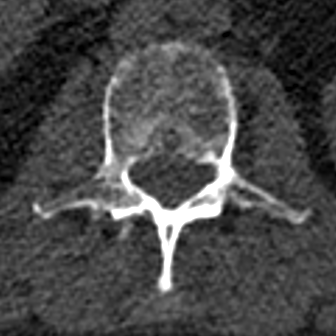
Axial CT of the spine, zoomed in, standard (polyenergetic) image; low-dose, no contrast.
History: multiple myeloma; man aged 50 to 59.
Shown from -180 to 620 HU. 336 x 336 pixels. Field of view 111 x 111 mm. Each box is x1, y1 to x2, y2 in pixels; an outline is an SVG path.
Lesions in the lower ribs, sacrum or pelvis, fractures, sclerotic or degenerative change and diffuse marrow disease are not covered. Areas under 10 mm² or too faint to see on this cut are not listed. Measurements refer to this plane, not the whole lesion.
The slice lies in the lumbar spine.
This is L2.
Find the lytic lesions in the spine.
Lytic lesion, 10 x 5 mm, at x1=77 y1=179 x2=102 y2=198. 12 x 8 mm lytic lesion, at x1=159 y1=127 x2=185 y2=163. 19 x 11 mm lytic lesion, at x1=193 y1=80 x2=228 y2=136.
Total: three lytic lesions. Largest: 19 x 11 mm.